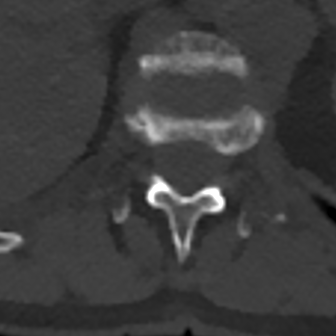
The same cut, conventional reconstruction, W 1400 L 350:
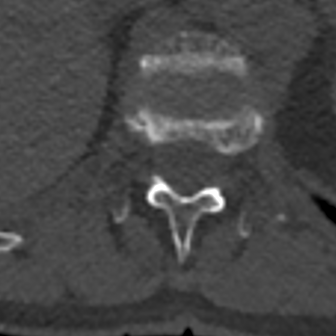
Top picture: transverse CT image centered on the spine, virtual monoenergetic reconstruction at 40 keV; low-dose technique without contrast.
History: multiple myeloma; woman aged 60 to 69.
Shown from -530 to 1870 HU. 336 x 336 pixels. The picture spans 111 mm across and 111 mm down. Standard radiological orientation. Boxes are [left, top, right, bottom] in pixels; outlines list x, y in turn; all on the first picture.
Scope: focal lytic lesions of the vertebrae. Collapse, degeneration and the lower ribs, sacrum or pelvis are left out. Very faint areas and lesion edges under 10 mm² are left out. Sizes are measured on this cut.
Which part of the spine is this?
The slice lies in the thoracic and lumbar spine.
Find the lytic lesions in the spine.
No lytic lesion is recorded on this cut.